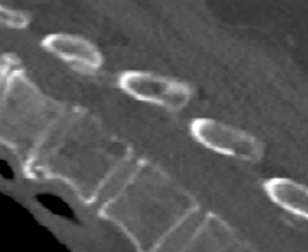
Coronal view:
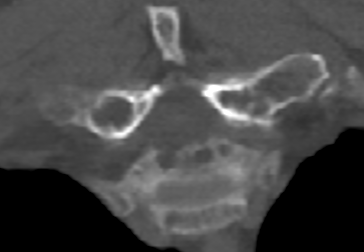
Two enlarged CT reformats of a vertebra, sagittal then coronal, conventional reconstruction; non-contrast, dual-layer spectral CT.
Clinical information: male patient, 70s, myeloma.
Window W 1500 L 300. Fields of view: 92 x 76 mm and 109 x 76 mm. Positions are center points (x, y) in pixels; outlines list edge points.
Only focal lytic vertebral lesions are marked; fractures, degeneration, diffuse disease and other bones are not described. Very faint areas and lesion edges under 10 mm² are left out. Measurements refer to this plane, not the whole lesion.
Region: cervical and thoracic spine.
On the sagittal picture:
6 x 5 mm lytic lesion, at center (71, 148). 5 x 4 mm lytic lesion, at center (114, 148). Lytic lesion, 8 x 5 mm, at center (151, 209).
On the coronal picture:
Lytic lesion, 11 x 8 mm, at center (112, 112). 6 x 5 mm lytic lesion, at center (165, 159). Lytic lesion, 6 x 4 mm, at center (202, 156). 5 x 3 mm lytic lesion, at center (173, 219).
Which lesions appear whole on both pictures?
Sagittal center (71, 148) matches coronal center (165, 159).
Sagittal center (114, 148) matches coronal center (202, 156).
Sagittal center (151, 209) matches coronal center (173, 219).